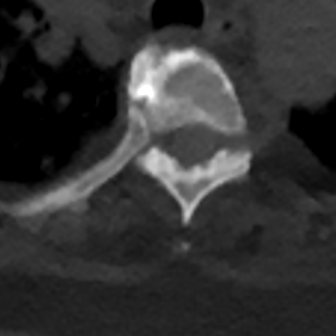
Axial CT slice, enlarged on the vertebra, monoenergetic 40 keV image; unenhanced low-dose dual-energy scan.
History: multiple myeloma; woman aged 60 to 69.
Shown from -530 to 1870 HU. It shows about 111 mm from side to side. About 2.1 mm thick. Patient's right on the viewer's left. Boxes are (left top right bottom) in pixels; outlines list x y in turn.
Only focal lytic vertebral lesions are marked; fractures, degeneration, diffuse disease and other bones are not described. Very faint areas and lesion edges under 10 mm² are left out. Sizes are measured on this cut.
Thoracic spine.
Spine lesions on this image:
No focal lytic lesion is marked on this image.